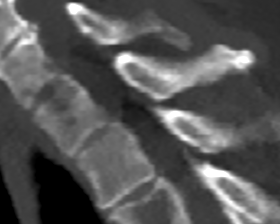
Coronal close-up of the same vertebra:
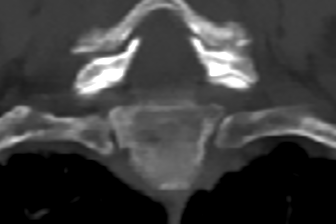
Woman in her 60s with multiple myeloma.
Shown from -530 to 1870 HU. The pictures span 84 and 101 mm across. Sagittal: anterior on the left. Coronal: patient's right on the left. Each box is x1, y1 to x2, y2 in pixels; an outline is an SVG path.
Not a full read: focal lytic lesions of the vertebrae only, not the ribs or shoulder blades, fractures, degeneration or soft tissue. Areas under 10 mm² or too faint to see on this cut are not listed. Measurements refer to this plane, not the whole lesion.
Sagittal and coronal CT close-ups of one vertebra, 40 keV virtual monoenergetic image; low-dose technique without contrast.
The pictures show the cervical and thoracic spine.
Centered on T1. Also in view: C6, C7, T2 and T3.
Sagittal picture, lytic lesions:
Osteolytic lesion, partly visible, at x1=135 y1=192 x2=170 y2=223.
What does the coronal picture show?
Osteolytic lesion, 0.6 x 0.4 cm, at x1=142 y1=130 x2=160 y2=143.